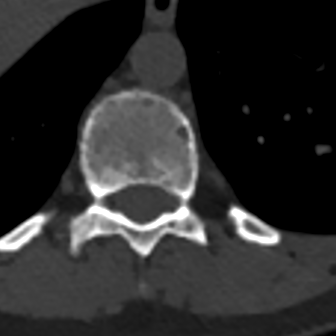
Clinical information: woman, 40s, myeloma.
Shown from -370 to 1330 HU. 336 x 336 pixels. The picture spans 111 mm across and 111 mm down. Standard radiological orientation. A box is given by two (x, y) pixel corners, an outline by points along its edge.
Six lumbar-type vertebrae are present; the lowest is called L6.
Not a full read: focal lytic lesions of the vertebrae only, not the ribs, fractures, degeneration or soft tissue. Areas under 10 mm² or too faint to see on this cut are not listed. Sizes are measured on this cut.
Spine CT, axial close-up, 40 keV virtual monoenergetic image; unenhanced low-dose dual-energy scan.
Region: thoracic spine.
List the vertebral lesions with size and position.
5 mm lytic lesion, at (177, 127)-(188, 138).
Total: one lytic lesion.